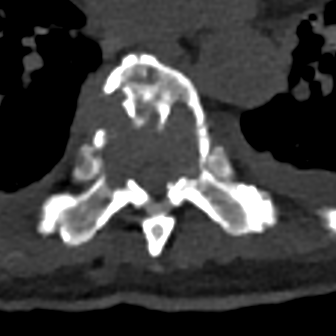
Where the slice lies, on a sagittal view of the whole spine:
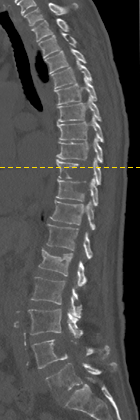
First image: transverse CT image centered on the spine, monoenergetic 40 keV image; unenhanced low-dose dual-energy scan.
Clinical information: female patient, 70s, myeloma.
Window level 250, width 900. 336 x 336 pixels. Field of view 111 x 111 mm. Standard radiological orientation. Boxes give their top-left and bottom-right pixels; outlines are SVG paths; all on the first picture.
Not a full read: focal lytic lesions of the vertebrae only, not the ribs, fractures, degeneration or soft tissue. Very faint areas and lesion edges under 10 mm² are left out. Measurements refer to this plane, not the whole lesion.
The slice cuts parts of T8 and T9.
T9 lies at x1=58 y1=55 x2=258 y2=244.
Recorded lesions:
[{"label": "osteolytic lesion", "size": "40 x 32 mm", "location": "in 2 parts (size of the first), outline M117 89L124 94L122 107L129 117L135 116L138 98L154 107L160 123L177 100L186 103L199 135L195 178H177L150 167L142 181L127 179L124 187L108 186L100 155L107 143L102 113L105 98Z and x1=132 y1=67 x2=157 y2=84"}]